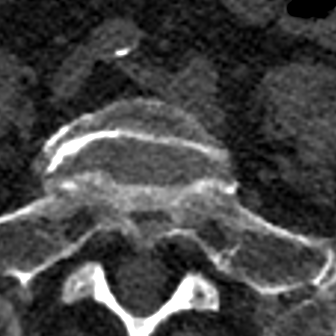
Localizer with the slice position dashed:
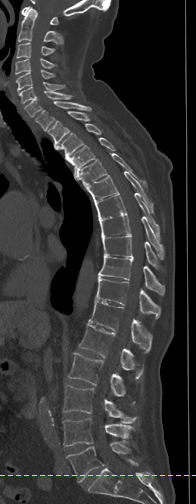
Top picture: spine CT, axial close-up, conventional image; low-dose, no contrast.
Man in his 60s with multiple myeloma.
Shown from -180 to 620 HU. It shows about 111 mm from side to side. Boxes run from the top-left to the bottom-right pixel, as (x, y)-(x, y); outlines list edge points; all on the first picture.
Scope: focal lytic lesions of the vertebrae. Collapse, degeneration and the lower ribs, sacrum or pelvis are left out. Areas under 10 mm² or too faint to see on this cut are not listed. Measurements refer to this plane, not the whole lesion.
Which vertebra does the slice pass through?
The slice passes through L5.
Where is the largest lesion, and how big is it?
No focal lytic lesion is marked on this image.